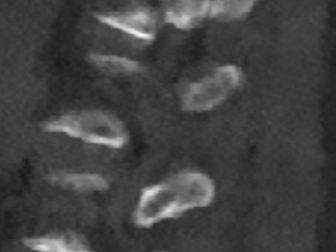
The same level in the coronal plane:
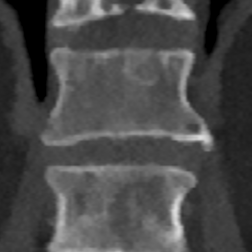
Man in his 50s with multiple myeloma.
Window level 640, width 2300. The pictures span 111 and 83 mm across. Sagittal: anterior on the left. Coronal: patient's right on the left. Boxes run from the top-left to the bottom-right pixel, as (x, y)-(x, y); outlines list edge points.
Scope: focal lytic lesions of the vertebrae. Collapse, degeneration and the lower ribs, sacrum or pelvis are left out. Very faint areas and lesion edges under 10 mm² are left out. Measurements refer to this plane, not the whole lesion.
Sagittal and coronal CT close-ups of one vertebra, virtual monoenergetic reconstruction at 40 keV; non-contrast, dual-layer spectral CT.
Thoracic and lumbar spine.
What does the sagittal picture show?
5 x 2 mm lytic lesion, at (96, 127)-(111, 134).
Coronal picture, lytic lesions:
Partly shown lytic lesion, at (104, 0)-(144, 12). 10 x 6 mm lytic lesion, at (150, 77)-(177, 94).